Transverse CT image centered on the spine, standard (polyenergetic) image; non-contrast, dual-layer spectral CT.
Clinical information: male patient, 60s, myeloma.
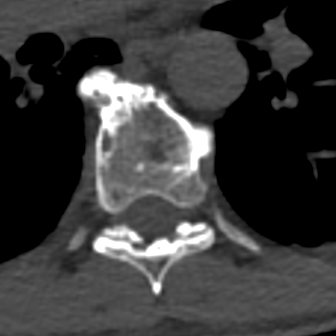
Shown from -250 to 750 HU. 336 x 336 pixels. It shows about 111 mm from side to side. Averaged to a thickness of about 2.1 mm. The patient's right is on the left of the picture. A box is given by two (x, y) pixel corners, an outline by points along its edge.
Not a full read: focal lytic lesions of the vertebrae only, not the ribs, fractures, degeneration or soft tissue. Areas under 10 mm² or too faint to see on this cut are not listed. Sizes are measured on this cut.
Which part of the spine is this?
The slice lies in the thoracic spine.
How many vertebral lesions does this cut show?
One focal lytic lesion.
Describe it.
Focal lytic lesion, 0.8 x 0.6 cm, at (144, 141)-(166, 162).